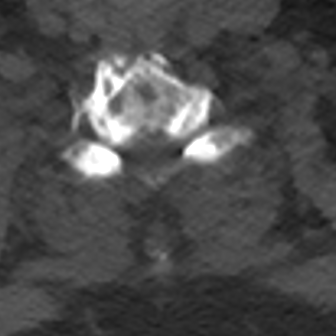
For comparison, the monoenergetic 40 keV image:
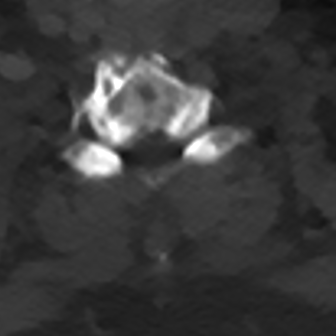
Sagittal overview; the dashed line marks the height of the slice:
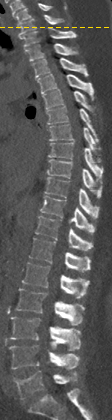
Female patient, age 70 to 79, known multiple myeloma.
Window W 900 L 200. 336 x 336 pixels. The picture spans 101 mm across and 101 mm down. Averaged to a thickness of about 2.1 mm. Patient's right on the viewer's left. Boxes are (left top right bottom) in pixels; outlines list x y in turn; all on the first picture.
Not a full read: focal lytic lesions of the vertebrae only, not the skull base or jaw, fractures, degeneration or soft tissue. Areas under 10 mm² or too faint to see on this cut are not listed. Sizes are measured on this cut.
First image: axial CT slice, enlarged on the vertebra, monoenergetic 80 keV image; low-dose, no contrast.
Levels in the slice: C6 and C7.
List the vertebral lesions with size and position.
0.6 x 0.4 cm lytic lesion, at (108 93 123 112). Lytic lesion, 0.7 x 0.4 cm, at (135 87 155 102).
Total: two lytic lesions.